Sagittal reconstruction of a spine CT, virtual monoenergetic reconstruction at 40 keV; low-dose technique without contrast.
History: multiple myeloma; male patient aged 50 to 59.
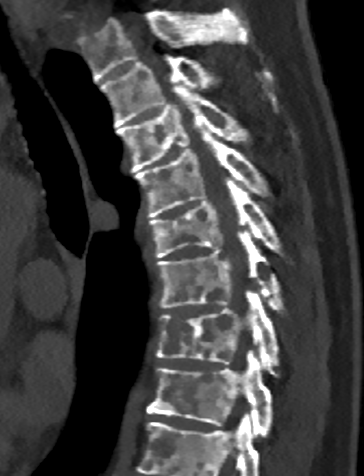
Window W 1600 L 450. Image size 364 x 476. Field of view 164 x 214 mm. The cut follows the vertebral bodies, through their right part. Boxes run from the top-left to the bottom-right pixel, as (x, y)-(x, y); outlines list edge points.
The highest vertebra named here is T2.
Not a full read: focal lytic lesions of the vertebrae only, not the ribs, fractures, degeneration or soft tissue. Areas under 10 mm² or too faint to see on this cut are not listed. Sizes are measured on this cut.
Levels shown: T2 to T10.
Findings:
Osteolytic lesion, partly visible, seen as 2 separate areas, outline (19, 0) (115, 1) (113, 13) (92, 36) (85, 33) (85, 24) (74, 25) (78, 33) (74, 43) (80, 47) (83, 54) (80, 55) (50, 42) (51, 39) (35, 28) (15, 5) and (99, 47)-(115, 68). Osteolytic lesion, 5 mm, at (132, 93)-(138, 102). 5 mm osteolytic lesion, at (138, 70)-(146, 78). Osteolytic lesion, 9 mm, seen as 3 separate areas, of which the first was measured, (154, 125)-(165, 144), (140, 149)-(148, 161) and (136, 130)-(146, 139). Osteolytic lesion, 5 mm, at (160, 169)-(170, 179). Osteolytic lesion, 12 mm, at (173, 234)-(199, 245). 6 mm osteolytic lesion, at (197, 210)-(206, 220). 14 mm osteolytic lesion, at (174, 277)-(194, 301). Osteolytic lesion, 7 mm, at (194, 286)-(202, 299). 9 mm osteolytic lesion, at (206, 288)-(224, 302). 8 mm osteolytic lesion, at (257, 263)-(269, 279). 19 mm osteolytic lesion, seen as 2 separate areas, of which the first was measured, (164, 318)-(200, 354) and (201, 319)-(215, 341). 8 mm osteolytic lesion, at (216, 314)-(230, 330). Osteolytic lesion, 25 mm, outline (172, 375) (180, 375) (182, 382) (185, 380) (198, 379) (200, 377) (213, 378) (212, 381) (200, 382) (195, 389) (192, 396) (198, 401) (197, 413) (190, 410) (192, 405) (185, 402) (182, 398) (182, 392) (179, 389) (172, 392) (171, 395) (180, 405) (186, 407) (186, 412) (178, 411) (171, 402) (162, 399) (162, 391) (176, 381) (169, 377). 17 mm osteolytic lesion, at (151, 433)-(175, 463).
Summary: 15 osteolytic lesions.